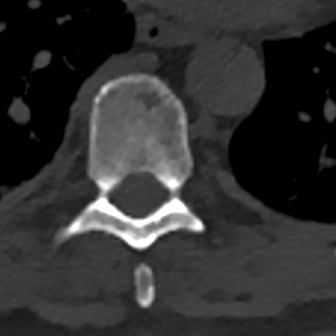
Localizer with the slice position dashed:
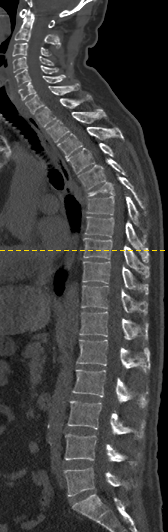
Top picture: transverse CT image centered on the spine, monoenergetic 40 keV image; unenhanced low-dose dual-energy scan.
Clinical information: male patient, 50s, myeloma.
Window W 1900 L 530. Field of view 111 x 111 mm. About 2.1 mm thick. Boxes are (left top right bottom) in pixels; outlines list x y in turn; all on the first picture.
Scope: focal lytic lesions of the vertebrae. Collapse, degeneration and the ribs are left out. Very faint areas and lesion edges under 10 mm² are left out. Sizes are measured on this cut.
Levels in the slice: T8 and T9.
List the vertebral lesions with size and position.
Focal osteolytic lesion, 8 x 5 mm, at (137 92 160 108).
Total: one focal osteolytic lesion.